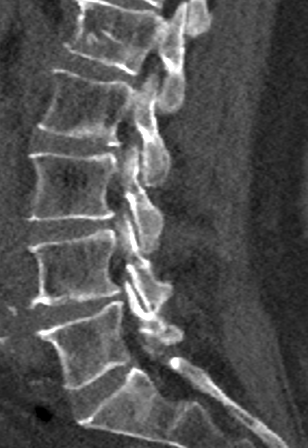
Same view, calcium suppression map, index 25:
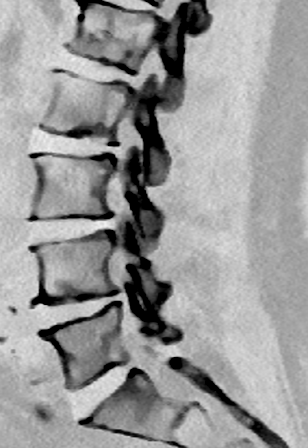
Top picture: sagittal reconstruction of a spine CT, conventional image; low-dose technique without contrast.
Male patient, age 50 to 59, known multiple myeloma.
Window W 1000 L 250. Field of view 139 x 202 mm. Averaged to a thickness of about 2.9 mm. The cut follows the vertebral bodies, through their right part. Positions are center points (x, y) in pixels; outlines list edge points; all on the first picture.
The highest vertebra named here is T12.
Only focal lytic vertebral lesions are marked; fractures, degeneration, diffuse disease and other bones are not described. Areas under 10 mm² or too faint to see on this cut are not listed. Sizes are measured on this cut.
The image shows T12 to L5.
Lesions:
[{"label": "focal lytic lesion", "size": "1.3 x 0.9 cm", "location": "center (95, 22)"},
{"label": "focal lytic lesion", "size": "1.3 x 0.8 cm", "location": "center (144, 34)"},
{"label": "focal lytic lesion", "size": "1.1 x 0.5 cm", "location": "center (110, 115)"},
{"label": "focal lytic lesion", "size": "1.5 x 1.1 cm", "location": "center (72, 175)"}]